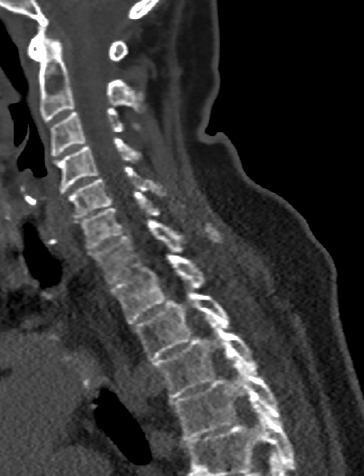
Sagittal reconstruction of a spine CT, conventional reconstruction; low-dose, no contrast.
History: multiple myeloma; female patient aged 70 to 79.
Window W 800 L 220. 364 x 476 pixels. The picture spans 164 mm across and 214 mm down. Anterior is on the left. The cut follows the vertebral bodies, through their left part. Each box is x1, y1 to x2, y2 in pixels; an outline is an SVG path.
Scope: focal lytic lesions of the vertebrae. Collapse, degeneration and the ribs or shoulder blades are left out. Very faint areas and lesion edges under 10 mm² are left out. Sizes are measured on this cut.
Levels shown: C1 to T6.
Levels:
C1: x1=29 y1=31 x2=127 y2=60
C2: x1=38 y1=40 x2=144 y2=120
C3: x1=51 y1=107 x2=138 y2=156
C4: x1=57 y1=138 x2=140 y2=191
C5: x1=70 y1=167 x2=162 y2=218
C6: x1=81 y1=193 x2=159 y2=248
C7: x1=93 y1=220 x2=218 y2=283
T1: x1=111 y1=256 x2=203 y2=323
T2: x1=137 y1=293 x2=228 y2=359
T3: x1=154 y1=322 x2=256 y2=398
T4: x1=173 y1=361 x2=279 y2=438
T5: x1=186 y1=403 x2=295 y2=475
T6: x1=247 y1=458 x2=284 y2=475
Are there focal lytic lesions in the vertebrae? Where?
- Lytic lesion, 12 by 8 mm, at x1=46 y1=71 x2=63 y2=94.
- Lytic lesion, 11 by 5 mm, at x1=144 y1=327 x2=159 y2=350.
- Lytic lesion, 11 by 8 mm, at x1=195 y1=447 x2=215 y2=466.